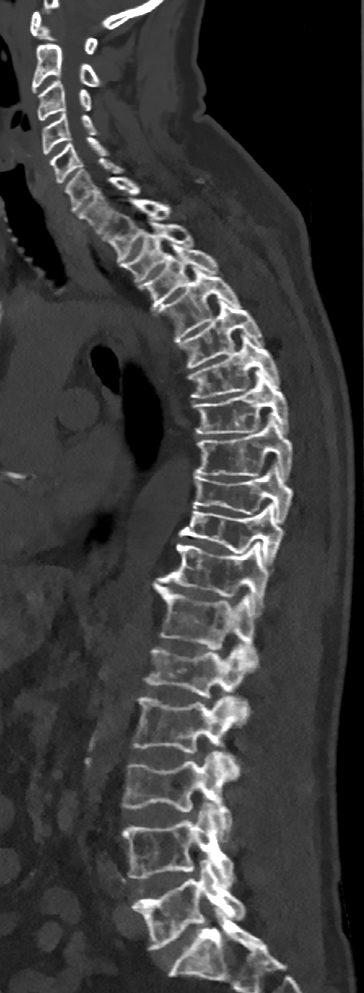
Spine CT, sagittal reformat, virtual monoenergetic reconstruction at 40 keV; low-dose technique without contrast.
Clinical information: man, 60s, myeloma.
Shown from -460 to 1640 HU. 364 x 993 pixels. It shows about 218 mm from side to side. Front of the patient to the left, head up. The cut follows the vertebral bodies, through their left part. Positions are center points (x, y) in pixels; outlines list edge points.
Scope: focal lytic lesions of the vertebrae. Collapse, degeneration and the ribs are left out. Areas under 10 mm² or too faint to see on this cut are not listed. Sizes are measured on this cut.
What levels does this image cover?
The image shows C1 to L5.
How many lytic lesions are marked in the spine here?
26 lytic lesions.
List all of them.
- Lytic lesion, 4 mm, at center (50, 94).
- Lytic lesion, 7 mm, at center (55, 132).
- Lytic lesion, 11 mm, at center (63, 161).
- Lytic lesion, 8 mm, at center (78, 192).
- Lytic lesion, 10 mm, at center (120, 226).
- Lytic lesion, 5 mm, at center (120, 243).
- Lytic lesion, 12 mm, at center (140, 265).
- Lytic lesion, 7 mm, at center (179, 235).
- Lytic lesion, 9 mm, seen as 2 separate areas, of which the first was measured, center (161, 289) and center (174, 267).
- Lytic lesion, 16 mm, at center (185, 314).
- Lytic lesion, 18 mm, seen as 2 separate areas, of which the first was measured, outline (211, 329) (215, 330) (218, 335) (223, 334) (224, 338) (218, 341) (220, 343) (220, 346) (217, 350) (211, 350) (210, 354) (208, 356) (205, 356) (200, 349) (200, 339) (203, 339) (207, 342) (208, 345) (210, 345) (213, 341) (213, 338) (211, 336) and center (198, 356).
- Lytic lesion, 13 mm, seen as 3 separate areas, of which the first was measured, center (214, 380), center (223, 373) and center (233, 369).
- Lytic lesion, 7 mm, at center (238, 382).
- Lytic lesion, 28 mm, seen as 2 separate areas, of which the first was measured, outline (235, 401) (242, 401) (249, 405) (254, 411) (246, 411) (246, 406) (244, 406) (239, 412) (237, 412) (235, 409) (232, 409) (230, 421) (225, 425) (224, 429) (219, 427) (222, 423) (220, 415) (217, 416) (218, 419) (213, 423) (209, 420) (208, 407) (231, 405) and center (249, 421).
- Lytic lesion, 22 mm, seen as 2 separate areas, of which the first was measured, center (221, 458) and center (252, 451).
- Lytic lesion, 34 mm, outline (204, 482) (221, 487) (224, 490) (224, 494) (235, 487) (242, 489) (243, 486) (247, 486) (249, 489) (249, 495) (257, 496) (256, 502) (252, 508) (245, 509) (241, 502) (241, 497) (236, 501) (233, 498) (233, 502) (231, 504) (218, 498) (211, 498) (216, 492) (215, 488) (208, 493) (208, 497) (206, 498) (203, 494).
- Lytic lesion, 19 mm, seen as 3 separate areas, of which the first was measured, center (236, 534), center (211, 526) and center (198, 528).
- Lytic lesion, 30 mm, seen as 2 separate areas, of which the first was measured, outline (213, 559) (216, 559) (218, 563) (224, 560) (227, 566) (229, 565) (229, 561) (231, 561) (231, 563) (239, 570) (243, 569) (244, 562) (247, 560) (254, 561) (254, 566) (249, 574) (237, 579) (233, 584) (229, 584) (223, 589) (211, 583) (211, 578) (209, 576) (211, 568) (204, 564) (207, 564) and center (191, 568).
- Lytic lesion, 11 mm, seen as 2 separate areas, of which the first was measured, center (182, 606) and center (173, 622).
- Lytic lesion, 12 mm, seen as 2 separate areas, of which the first was measured, center (210, 616) and center (220, 625).
- Lytic lesion, 21 mm, seen as 2 separate areas, of which the first was measured, outline (200, 662) (202, 663) (201, 676) (193, 676) (190, 682) (178, 682) (173, 680) (176, 679) (179, 675) (184, 674) (188, 670) (188, 668) (185, 667) (186, 664) (190, 663) (192, 665) (197, 666) and center (176, 666).
- Lytic lesion, 28 mm, seen as 3 separate areas, of which the first was measured, outline (192, 709) (197, 711) (197, 718) (202, 723) (198, 727) (194, 727) (192, 725) (185, 726) (182, 730) (178, 730) (171, 727) (169, 729) (168, 739) (161, 741) (161, 737) (165, 735) (165, 732) (163, 730) (166, 729) (175, 718) (180, 724) (183, 722) (184, 717) (187, 722), outline (152, 708) (160, 708) (160, 716) (156, 724) (155, 730) (151, 734) (153, 737) (151, 740) (149, 742) (141, 742) (141, 737) (148, 733) (149, 725) (146, 717) and center (186, 743).
- Lytic lesion, 33 mm, outline (182, 770) (190, 770) (190, 776) (187, 783) (182, 787) (181, 796) (176, 799) (142, 793) (143, 789) (141, 783) (137, 781) (139, 778) (145, 778) (150, 783) (154, 775) (160, 776) (163, 778) (161, 787) (167, 794) (172, 789) (170, 785) (171, 777).
- Lytic lesion, 25 mm, seen as 4 separate areas, of which the first was measured, center (168, 849), center (142, 844), center (182, 832) and center (144, 861).
- Lytic lesion, 16 mm, at center (160, 920).
- Lytic lesion, 9 mm, at center (186, 895).